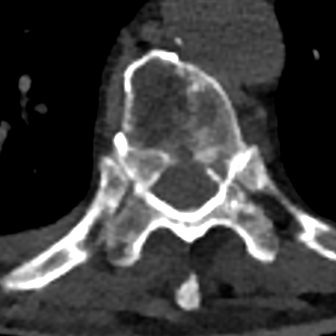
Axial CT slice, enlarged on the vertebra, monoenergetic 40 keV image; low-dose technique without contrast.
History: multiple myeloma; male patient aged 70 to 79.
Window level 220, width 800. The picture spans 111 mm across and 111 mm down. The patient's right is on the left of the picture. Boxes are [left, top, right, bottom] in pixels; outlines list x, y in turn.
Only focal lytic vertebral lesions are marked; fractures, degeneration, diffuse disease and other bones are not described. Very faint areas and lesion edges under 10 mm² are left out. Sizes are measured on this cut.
Region: thoracic spine.
Levels in the slice: T9 and T10.
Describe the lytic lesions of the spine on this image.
- 29 mm osteolytic lesion, outline [153, 59, 173, 65, 175, 73, 183, 78, 181, 93, 186, 96, 189, 112, 185, 114, 174, 105, 171, 108, 174, 125, 171, 134, 148, 147, 137, 131, 131, 77, 136, 69].
- 12 mm osteolytic lesion, at [199, 91, 215, 126].
- 8 mm osteolytic lesion, at [211, 154, 227, 178].